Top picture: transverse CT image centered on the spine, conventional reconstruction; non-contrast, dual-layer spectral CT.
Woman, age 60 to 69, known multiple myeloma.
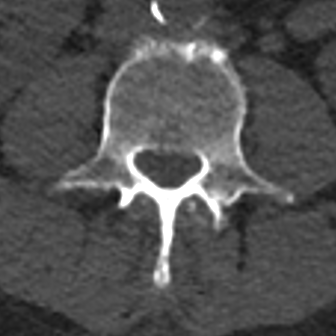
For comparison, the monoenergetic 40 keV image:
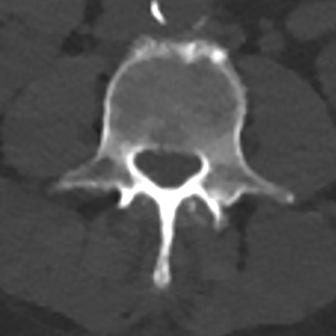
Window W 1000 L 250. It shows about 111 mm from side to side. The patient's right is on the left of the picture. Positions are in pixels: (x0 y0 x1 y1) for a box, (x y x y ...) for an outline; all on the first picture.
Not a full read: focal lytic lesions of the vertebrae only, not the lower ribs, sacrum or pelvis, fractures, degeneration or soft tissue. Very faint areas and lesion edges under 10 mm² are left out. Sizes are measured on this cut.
Lumbar spine.
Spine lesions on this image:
No focal lytic lesion is marked on this image.